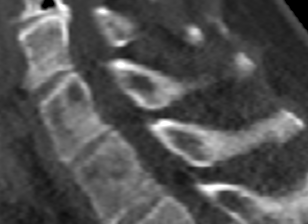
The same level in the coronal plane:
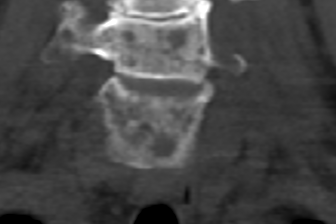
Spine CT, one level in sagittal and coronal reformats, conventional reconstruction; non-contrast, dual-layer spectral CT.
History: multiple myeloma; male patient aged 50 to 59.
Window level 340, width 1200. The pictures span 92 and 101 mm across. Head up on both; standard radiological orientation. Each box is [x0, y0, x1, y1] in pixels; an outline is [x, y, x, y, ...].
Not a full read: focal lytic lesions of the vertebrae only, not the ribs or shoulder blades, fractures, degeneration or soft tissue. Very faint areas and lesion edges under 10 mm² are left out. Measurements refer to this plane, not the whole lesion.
Region: cervical and thoracic spine.
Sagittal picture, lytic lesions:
- 0.5 x 0.3 cm focal osteolytic lesion, at [69, 87, 80, 101].
- 0.9 x 0.4 cm focal osteolytic lesion, at [220, 191, 245, 212].
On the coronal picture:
0.5 x 0.4 cm focal osteolytic lesion, at [170, 31, 184, 45].
0.6 x 0.4 cm focal osteolytic lesion, at [111, 109, 132, 123].